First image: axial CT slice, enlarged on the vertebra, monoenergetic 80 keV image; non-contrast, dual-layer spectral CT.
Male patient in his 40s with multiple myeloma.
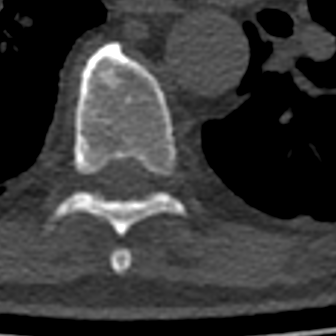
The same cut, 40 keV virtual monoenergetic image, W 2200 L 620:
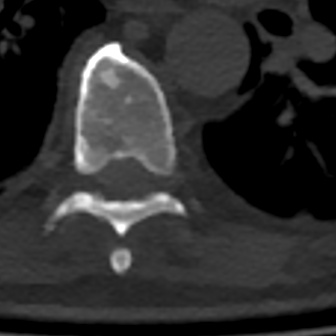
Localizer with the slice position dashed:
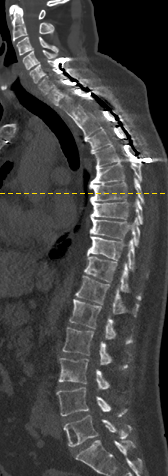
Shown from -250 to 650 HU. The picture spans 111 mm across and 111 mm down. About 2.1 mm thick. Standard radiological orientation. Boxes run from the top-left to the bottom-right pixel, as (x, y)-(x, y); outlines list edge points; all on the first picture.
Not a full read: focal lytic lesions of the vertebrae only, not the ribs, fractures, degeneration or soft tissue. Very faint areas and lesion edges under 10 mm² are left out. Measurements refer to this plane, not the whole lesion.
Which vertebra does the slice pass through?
Levels in the slice: T6 and T7.
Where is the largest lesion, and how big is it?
No lytic lesion is recorded on this cut.